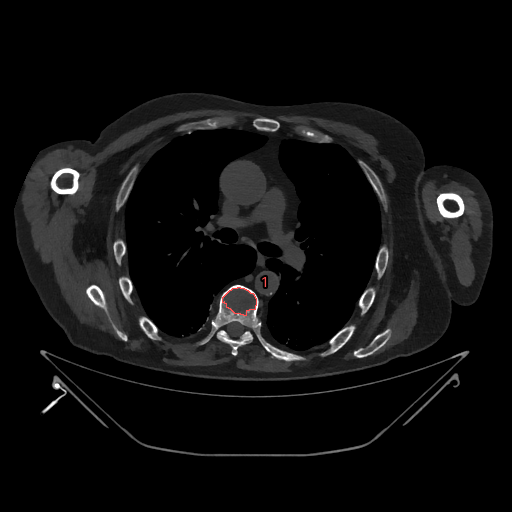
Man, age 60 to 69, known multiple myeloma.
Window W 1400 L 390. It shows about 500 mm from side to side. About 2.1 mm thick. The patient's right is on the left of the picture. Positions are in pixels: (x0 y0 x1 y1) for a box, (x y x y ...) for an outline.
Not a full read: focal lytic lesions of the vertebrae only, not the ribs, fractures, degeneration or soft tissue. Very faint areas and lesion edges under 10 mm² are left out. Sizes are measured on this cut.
Axial CT slice of the trunk, monoenergetic 40 keV image; unenhanced low-dose dual-energy scan.
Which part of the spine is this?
Region: thoracic spine.
Levels in the slice: T6, T7 and T8.
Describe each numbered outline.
1. Osteolytic lesion, 33 by 24 mm, outline (238 288 252 294 255 299 254 308 246 309 245 314 235 312 227 306 227 303 224 300 223 301 223 298 230 291).